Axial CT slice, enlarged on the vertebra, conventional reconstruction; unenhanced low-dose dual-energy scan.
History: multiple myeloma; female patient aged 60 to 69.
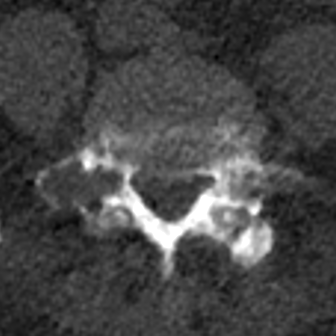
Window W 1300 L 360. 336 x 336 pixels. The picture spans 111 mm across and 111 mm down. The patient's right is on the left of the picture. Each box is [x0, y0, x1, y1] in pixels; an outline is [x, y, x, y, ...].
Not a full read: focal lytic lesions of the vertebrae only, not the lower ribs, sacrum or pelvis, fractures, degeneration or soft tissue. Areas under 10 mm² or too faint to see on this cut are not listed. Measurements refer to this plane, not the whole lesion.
Region: lumbar spine.
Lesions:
- 9 by 5 mm osteolytic lesion, at [156, 153, 181, 167].